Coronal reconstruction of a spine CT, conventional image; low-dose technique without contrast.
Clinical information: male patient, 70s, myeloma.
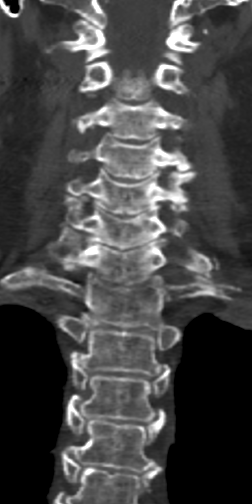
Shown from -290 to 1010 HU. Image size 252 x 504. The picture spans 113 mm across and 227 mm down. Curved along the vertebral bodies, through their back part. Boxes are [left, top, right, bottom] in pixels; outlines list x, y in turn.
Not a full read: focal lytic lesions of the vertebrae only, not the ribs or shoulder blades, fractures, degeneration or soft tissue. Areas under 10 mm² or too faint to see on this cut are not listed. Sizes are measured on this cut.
Vertebrae in view: C1 to T5.
Recorded lesions:
[{"label": "osteolytic lesion", "size": "6 x 4 mm", "location": "[142, 288, 154, 298]"},
{"label": "osteolytic lesion", "size": "7 x 5 mm", "location": "[127, 338, 139, 352]"}]